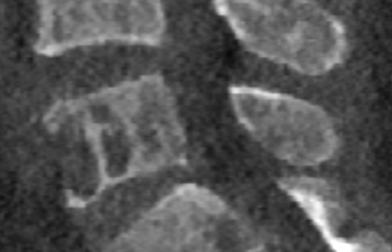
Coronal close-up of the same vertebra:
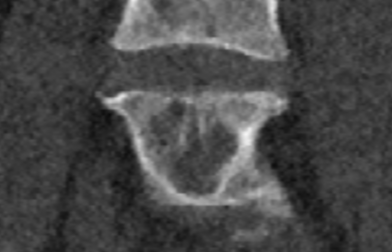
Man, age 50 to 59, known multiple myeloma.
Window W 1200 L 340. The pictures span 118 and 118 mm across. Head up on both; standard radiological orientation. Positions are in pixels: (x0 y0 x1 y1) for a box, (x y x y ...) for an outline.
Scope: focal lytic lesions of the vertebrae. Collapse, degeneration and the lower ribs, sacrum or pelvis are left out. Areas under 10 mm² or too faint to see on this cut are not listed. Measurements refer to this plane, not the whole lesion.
Spine CT, one level in sagittal and coronal reformats, conventional image; unenhanced low-dose dual-energy scan.
The pictures show the lumbar spine.
Centered on L5. Also in view: L4.
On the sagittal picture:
Lytic lesion, 21 mm, seen as 2 separate areas, of which the first was measured, (56 133 94 194) and (105 134 128 174). Lytic lesion, 6 mm, at (138 130 156 141).
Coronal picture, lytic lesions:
Lytic lesion, partly visible, at (156 0 169 18). Lytic lesion, 23 mm, seen as 2 separate areas, of which the first was measured, outline (218 125 224 126 233 137 236 149 216 163 205 176 211 186 210 192 183 190 178 184 179 180 170 173 170 155 182 153 193 140 204 142) and (150 102 185 147).